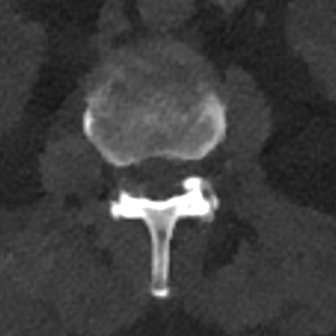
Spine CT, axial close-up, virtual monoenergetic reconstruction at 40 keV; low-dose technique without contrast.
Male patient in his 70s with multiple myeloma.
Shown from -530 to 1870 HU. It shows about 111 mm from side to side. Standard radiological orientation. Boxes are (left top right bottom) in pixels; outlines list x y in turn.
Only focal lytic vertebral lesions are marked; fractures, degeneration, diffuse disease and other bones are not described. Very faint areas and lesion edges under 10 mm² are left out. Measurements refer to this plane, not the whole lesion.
The slice lies in the lumbar spine.
Level: L1.
Recorded lesions:
No focal lytic lesion is marked on this image.